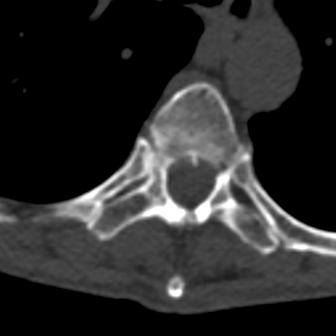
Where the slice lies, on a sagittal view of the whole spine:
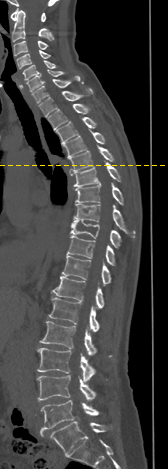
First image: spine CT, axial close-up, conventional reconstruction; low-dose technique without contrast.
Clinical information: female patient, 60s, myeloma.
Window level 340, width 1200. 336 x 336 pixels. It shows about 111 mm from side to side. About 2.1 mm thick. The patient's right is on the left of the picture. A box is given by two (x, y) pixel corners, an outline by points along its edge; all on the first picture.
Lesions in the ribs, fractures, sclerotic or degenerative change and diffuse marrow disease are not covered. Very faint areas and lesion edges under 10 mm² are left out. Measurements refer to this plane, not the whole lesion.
Levels in the slice: T5 and T6.
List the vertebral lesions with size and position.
No lytic lesion was outlined on this cut.